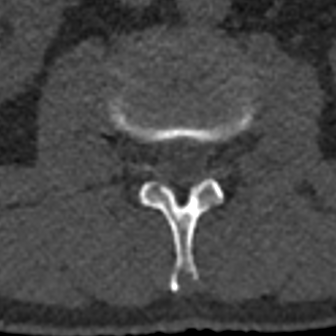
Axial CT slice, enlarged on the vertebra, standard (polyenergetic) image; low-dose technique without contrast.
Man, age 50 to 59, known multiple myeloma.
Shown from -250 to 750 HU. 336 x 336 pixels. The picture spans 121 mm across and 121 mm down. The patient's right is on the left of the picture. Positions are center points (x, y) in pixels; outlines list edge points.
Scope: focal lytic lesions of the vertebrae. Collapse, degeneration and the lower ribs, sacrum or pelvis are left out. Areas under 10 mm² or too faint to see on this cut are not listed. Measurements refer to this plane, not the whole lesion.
Region: lumbar spine.
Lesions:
0.7 x 0.5 cm focal osteolytic lesion, at center (184, 280).